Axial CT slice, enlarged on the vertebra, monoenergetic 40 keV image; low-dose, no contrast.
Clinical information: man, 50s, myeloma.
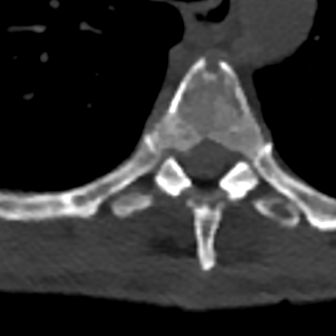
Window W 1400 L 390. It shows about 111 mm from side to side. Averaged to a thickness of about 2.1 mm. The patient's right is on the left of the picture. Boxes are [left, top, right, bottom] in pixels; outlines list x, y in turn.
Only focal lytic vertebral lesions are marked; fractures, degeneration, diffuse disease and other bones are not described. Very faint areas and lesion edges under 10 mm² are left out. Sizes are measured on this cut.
The slice lies in the thoracic spine.
The slice cuts parts of T4 and T5.
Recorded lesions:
[{"label": "focal lytic lesion", "size": "0.5 x 0.3 cm", "location": "[205, 60, 218, 70]"}]